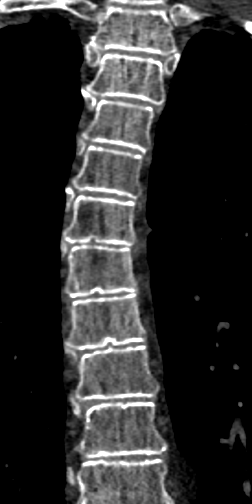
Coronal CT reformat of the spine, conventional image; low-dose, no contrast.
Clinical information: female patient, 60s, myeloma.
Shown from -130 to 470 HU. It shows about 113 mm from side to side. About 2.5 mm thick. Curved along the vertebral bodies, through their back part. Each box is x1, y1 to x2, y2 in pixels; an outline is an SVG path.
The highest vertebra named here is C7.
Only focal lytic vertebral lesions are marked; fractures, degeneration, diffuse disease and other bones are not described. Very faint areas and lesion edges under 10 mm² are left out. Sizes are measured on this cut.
Vertebrae in view: C7 to T10.
Spine lesions on this image:
- Focal lytic lesion, 14 x 4 mm, seen as 2 separate areas, of which the first was measured, x1=133 y1=63 x2=144 y2=92 and x1=122 y1=67 x2=131 y2=78.
- Focal lytic lesion, 14 x 5 mm, at x1=86 y1=154 x2=100 y2=183.
- Focal lytic lesion, 11 x 6 mm, seen as 2 separate areas, of which the first was measured, x1=79 y1=205 x2=92 y2=229 and x1=99 y1=211 x2=105 y2=233.